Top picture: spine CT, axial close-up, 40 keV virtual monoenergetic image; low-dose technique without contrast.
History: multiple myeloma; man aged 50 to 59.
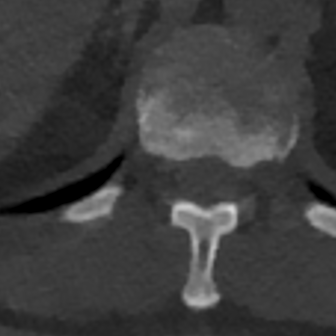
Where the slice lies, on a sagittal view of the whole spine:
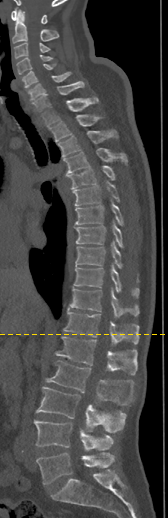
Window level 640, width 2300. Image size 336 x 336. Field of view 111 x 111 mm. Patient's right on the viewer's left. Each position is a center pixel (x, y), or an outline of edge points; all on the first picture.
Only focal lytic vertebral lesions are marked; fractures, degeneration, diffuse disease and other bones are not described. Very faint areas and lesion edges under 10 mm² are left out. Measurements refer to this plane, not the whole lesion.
This is T12.
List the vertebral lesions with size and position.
No lytic lesion was outlined on this cut.